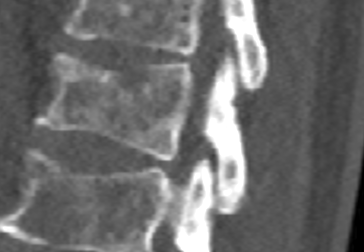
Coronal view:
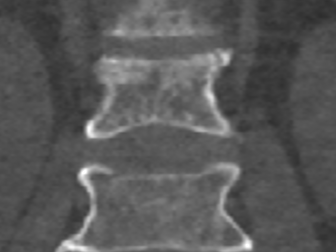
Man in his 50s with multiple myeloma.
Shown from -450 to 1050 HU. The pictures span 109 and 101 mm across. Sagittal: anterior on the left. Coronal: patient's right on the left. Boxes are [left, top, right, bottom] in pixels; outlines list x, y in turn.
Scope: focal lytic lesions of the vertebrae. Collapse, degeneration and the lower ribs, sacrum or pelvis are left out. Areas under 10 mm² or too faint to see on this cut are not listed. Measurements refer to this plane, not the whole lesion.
Sagittal and coronal CT close-ups of one vertebra, conventional reconstruction; low-dose technique without contrast.
Region: thoracic and lumbar spine.
Centered on L1. Also in view: T12 and L2.
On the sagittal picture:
Focal osteolytic lesion, 6 x 3 mm, at [64, 113, 84, 123]. Focal osteolytic lesion, 20 x 18 mm, seen as 2 separate areas, of which the first was measured, [22, 180, 82, 245] and [97, 182, 151, 244].
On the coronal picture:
Focal osteolytic lesion, 17 x 7 mm, outline [153, 71, 159, 74, 155, 91, 142, 93, 138, 89, 133, 89, 125, 99, 128, 103, 126, 107, 113, 106, 118, 87, 151, 84]. 5 x 4 mm focal osteolytic lesion, at [172, 102, 187, 115]. 26 x 20 mm focal osteolytic lesion, seen as 2 separate areas, of which the first was measured, outline [95, 174, 103, 174, 108, 179, 109, 186, 102, 194, 113, 200, 120, 197, 118, 193, 124, 187, 122, 182, 148, 180, 152, 183, 154, 189, 147, 193, 148, 199, 138, 202, 137, 207, 142, 214, 149, 210, 153, 215, 138, 215, 135, 221, 126, 224, 144, 226, 145, 229, 130, 229, 128, 235, 119, 233, 114, 245, 101, 245, 98, 239, 88, 241, 89, 228, 95, 236, 101, 236, 109, 226, 97, 208, 100, 194, 96, 183, 91, 179] and [197, 174, 226, 191].